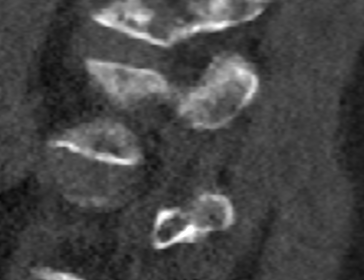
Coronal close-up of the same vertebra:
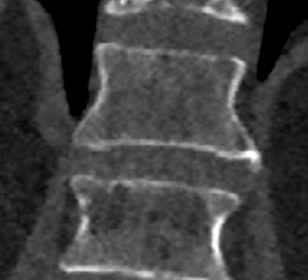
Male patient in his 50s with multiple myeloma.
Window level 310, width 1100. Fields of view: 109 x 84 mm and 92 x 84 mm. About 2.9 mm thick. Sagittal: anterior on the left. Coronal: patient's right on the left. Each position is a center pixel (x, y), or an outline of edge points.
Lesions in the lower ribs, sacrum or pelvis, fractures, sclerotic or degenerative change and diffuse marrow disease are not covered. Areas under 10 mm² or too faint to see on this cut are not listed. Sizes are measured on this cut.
Spine CT, one level in sagittal and coronal reformats, conventional image; low-dose technique without contrast.
The pictures show the thoracic and lumbar spine.
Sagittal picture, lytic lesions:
Partly shown focal osteolytic lesion, outline (141, 0) (187, 0) (186, 11) (192, 18) (189, 21) (175, 18) (168, 22) (165, 26) (166, 36) (160, 37) (148, 31) (148, 25) (157, 19) (157, 12) (153, 8) (144, 7); mean about 70 HU.
8 x 4 mm focal osteolytic lesion, at center (106, 146).
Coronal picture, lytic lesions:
- Partly shown focal osteolytic lesion, at center (185, 5).
- 16 x 7 mm focal osteolytic lesion, at center (115, 212); mean about 10 HU.
- 6 x 4 mm focal osteolytic lesion, at center (122, 191).